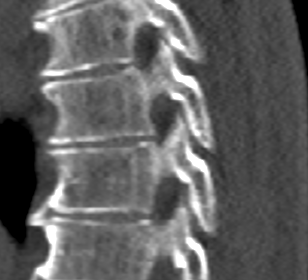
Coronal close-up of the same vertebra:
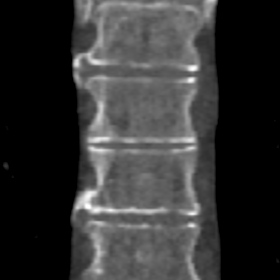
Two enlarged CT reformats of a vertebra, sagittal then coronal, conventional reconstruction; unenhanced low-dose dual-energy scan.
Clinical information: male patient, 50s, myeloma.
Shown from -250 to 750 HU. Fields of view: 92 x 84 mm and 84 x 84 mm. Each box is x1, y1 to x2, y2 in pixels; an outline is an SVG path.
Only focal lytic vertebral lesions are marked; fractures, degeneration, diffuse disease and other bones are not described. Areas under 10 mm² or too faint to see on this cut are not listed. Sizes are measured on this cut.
Thoracic spine.
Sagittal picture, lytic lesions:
- 6 mm lytic lesion, at x1=89 y1=110 x2=106 y2=127.
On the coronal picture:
6 mm lytic lesion, at x1=111 y1=113 x2=129 y2=128.
7 mm lytic lesion, at x1=171 y1=169 x2=184 y2=192.
5 mm lytic lesion, at x1=170 y1=239 x2=180 y2=256.
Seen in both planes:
Sagittal x1=89 y1=110 x2=106 y2=127 matches coronal x1=111 y1=113 x2=129 y2=128; AP 5 mm, transverse 6 mm, craniocaudal 5 mm.